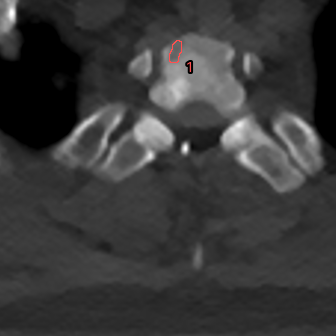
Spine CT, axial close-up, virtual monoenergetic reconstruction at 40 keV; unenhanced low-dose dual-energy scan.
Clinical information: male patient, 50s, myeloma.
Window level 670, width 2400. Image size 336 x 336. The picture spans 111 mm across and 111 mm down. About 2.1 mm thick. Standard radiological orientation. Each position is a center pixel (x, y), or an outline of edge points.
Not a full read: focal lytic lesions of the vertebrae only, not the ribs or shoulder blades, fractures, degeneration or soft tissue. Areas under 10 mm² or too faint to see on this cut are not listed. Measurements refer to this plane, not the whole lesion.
Region: thoracic spine.
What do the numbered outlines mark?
1. Lytic lesion, 0.7 x 0.3 cm, at center (175, 51).